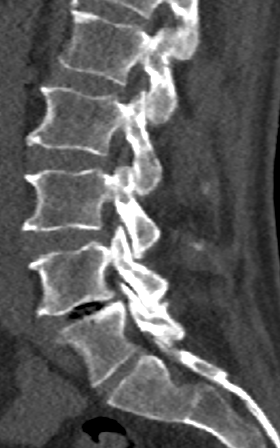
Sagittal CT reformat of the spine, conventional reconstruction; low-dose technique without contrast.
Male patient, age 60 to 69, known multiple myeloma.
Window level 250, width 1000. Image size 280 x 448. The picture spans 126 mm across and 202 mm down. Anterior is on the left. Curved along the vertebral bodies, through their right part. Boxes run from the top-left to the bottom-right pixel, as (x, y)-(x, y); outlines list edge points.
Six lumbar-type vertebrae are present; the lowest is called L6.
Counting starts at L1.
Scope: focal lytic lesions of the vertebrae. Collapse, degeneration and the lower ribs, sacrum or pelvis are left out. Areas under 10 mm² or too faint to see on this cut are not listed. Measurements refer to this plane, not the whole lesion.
Vertebrae in view: L1 to L6.
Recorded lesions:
[{"label": "lytic lesion", "size": "10 by 8 mm", "location": "(55, 104)-(72, 125)", "density": "about 60 HU inside"},
{"label": "lytic lesion", "size": "13 by 6 mm", "location": "(70, 252)-(87, 277)", "density": "about 50 HU inside"}]